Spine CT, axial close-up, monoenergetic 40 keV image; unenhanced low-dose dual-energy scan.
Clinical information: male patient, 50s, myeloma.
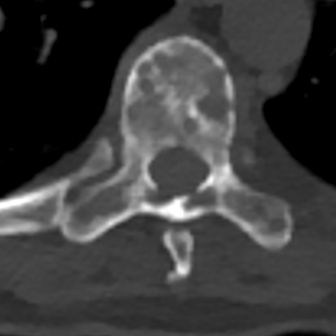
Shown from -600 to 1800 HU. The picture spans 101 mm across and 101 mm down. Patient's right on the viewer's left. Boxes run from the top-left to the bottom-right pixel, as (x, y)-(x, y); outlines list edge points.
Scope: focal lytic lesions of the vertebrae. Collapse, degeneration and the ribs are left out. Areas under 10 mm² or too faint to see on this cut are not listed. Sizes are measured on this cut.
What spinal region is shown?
Thoracic spine.
Levels in the slice: T8 and T9.
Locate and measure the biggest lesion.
1.6 x 0.9 cm focal lytic lesion, in 4 parts (size of the first), outline (214, 69) (220, 69) (222, 72) (222, 96) (228, 103) (228, 109) (220, 120) (207, 116) (197, 106) (198, 101) (210, 91) (206, 79), outline (156, 56) (175, 56) (185, 64) (181, 68) (165, 71) (155, 61), (139, 79)-(153, 94) and (184, 118)-(196, 133).
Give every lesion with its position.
1.6 x 0.9 cm focal lytic lesion, in 4 parts (size of the first), outline (214, 69) (220, 69) (222, 72) (222, 96) (228, 103) (228, 109) (220, 120) (207, 116) (197, 106) (198, 101) (210, 91) (206, 79), outline (156, 56) (175, 56) (185, 64) (181, 68) (165, 71) (155, 61), (139, 79)-(153, 94) and (184, 118)-(196, 133).
0.8 x 0.4 cm focal lytic lesion, at (190, 191)-(215, 205).